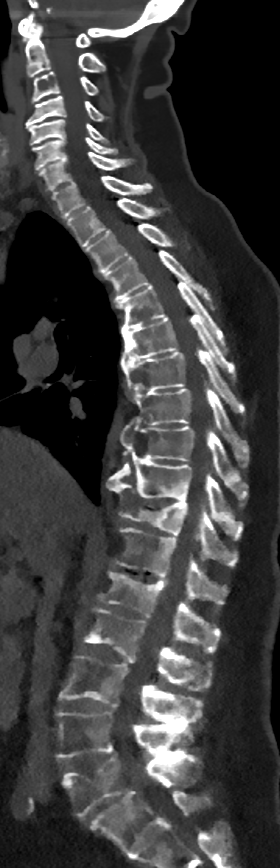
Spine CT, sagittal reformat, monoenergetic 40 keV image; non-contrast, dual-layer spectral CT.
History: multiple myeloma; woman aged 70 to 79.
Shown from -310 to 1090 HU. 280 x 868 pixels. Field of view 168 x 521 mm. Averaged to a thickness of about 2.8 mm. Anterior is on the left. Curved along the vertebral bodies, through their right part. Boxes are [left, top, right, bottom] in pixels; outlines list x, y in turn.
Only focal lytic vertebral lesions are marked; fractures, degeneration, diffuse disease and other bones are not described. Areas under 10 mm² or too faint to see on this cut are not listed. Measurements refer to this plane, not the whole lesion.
The image shows C1 to L5.
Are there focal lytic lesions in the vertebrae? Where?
[{"label": "osteolytic lesion", "size": "11 by 7 mm", "location": "[39, 76, 55, 89]"},
{"label": "osteolytic lesion", "size": "14 by 8 mm", "location": "[131, 307, 152, 320]"},
{"label": "osteolytic lesion", "size": "14 by 9 mm", "location": "[131, 369, 148, 386]"},
{"label": "osteolytic lesion", "size": "17 by 12 mm", "location": "seen as 2 separate areas, of which the first was measured, outline [136, 432, 144, 434, 149, 434, 151, 432, 155, 433, 155, 435, 149, 436, 147, 440, 147, 449, 141, 455, 137, 454, 134, 447, 134, 435] and [142, 397, 153, 406]"},
{"label": "osteolytic lesion", "size": "11 by 8 mm", "location": "[129, 504, 146, 516]"},
{"label": "osteolytic lesion", "size": "11 by 3 mm", "location": "[153, 504, 170, 508]"}]